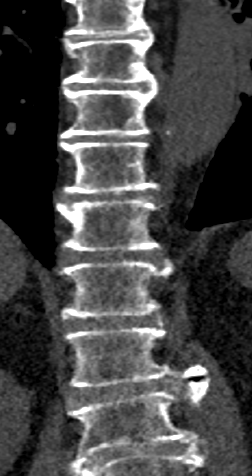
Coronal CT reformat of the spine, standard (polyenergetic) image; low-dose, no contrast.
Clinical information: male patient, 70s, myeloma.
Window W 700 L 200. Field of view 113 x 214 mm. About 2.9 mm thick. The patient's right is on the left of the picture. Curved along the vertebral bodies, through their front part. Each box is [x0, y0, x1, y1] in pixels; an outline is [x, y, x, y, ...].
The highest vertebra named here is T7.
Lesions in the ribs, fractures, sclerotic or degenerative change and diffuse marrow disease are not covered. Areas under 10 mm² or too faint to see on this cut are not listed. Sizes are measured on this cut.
Levels shown: T7 to L3.
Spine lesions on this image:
15 x 10 mm focal osteolytic lesion, at [105, 45, 131, 72]. Focal osteolytic lesion, 13 x 8 mm, at [103, 95, 127, 121]. Focal osteolytic lesion, 5 x 3 mm, at [100, 371, 110, 377].
Total: three focal osteolytic lesions. The largest measures 15 x 10 mm.